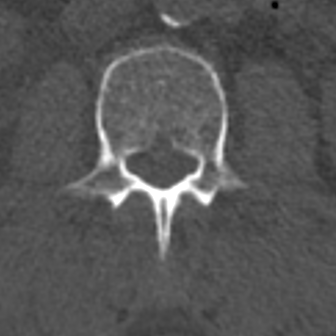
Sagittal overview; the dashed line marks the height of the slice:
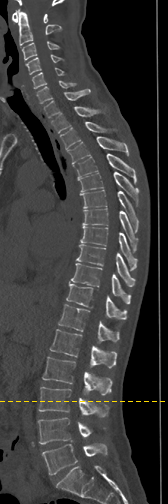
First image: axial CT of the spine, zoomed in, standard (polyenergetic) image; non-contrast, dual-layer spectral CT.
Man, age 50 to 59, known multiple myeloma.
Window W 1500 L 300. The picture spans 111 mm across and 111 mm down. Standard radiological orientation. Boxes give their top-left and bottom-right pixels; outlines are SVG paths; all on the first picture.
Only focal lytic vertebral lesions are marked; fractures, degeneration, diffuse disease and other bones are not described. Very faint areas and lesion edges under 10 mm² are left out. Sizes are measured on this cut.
The slice passes through L3.
Vertebra: x1=65 y1=45 x2=245 y2=250.
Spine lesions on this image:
| Finding | Size | Location |
|---|---|---|
| osteolytic lesion | 5 x 4 mm | x1=173 y1=128 x2=186 y2=141 |